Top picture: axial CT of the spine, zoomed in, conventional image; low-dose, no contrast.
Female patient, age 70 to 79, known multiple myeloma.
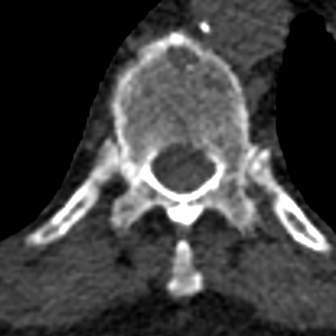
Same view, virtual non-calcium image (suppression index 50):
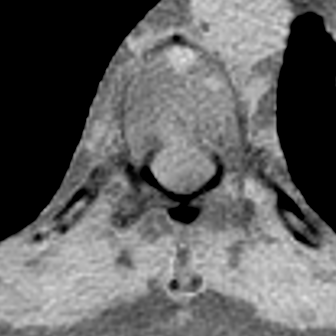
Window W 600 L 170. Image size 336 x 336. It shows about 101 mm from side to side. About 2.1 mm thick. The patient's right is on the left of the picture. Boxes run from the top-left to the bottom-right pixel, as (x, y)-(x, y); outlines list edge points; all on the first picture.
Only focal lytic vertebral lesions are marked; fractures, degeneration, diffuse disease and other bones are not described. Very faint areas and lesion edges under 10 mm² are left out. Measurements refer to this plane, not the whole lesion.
Region: thoracic spine.
Vertebra: (111, 32)-(257, 230).
Recorded lesions:
10 by 6 mm lytic lesion, at (167, 49)-(198, 69). Lytic lesion, 5 by 3 mm, at (227, 182)-(237, 197).
In all, two lytic lesions on this image. Largest: 10 by 6 mm.